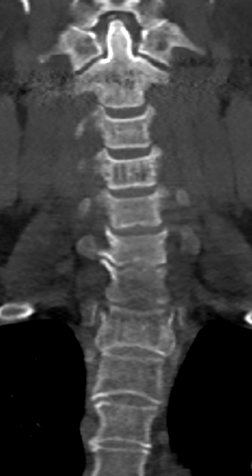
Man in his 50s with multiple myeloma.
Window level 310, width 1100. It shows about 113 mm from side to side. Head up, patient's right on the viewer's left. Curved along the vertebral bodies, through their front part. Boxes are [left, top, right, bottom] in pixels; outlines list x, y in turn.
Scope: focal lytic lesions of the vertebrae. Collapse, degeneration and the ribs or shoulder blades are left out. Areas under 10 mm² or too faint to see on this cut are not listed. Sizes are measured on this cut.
Spine CT, coronal reformat, conventional reconstruction; low-dose technique without contrast.
The image shows C1 to T4.
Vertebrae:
C1: [38, 19, 200, 69]
C2: [73, 20, 169, 108]
C3: [78, 105, 155, 148]
C4: [95, 146, 160, 189]
C5: [80, 186, 187, 229]
C6: [78, 228, 198, 264]
C7: [102, 261, 167, 303]
T1: [95, 305, 174, 354]
T2: [93, 352, 163, 402]
T3: [91, 401, 157, 446]
T4: [91, 446, 148, 475]
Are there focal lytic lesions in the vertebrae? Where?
[{"label": "osteolytic lesion", "size": "5 by 4 mm", "location": "[125, 81, 134, 91]"},
{"label": "osteolytic lesion", "size": "6 by 3 mm", "location": "[112, 167, 118, 179]"},
{"label": "osteolytic lesion", "size": "7 by 4 mm", "location": "[132, 170, 146, 179]"}]